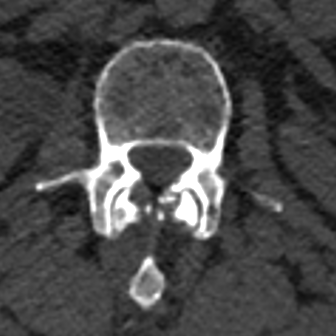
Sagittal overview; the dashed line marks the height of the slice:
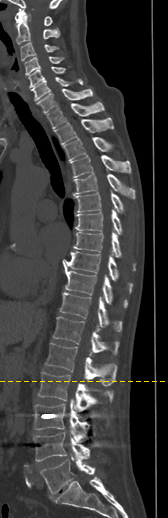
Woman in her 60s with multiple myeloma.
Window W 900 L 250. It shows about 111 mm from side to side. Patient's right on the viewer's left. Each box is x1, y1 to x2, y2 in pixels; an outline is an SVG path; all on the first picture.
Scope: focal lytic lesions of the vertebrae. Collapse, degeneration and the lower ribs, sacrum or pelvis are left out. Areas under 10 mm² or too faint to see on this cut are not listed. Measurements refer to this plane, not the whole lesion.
First image: axial CT of the spine, zoomed in, standard (polyenergetic) image; non-contrast, dual-layer spectral CT.
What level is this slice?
The slice cuts parts of L1 and L2.
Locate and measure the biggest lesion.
- Focal osteolytic lesion, 0.7 x 0.5 cm, seen as 2 separate areas, of which the first was measured, x1=181 y1=61 x2=201 y2=79 and x1=164 y1=53 x2=180 y2=63.